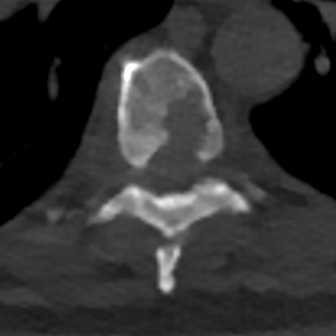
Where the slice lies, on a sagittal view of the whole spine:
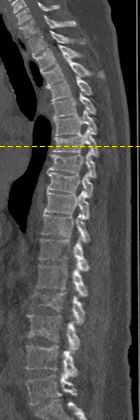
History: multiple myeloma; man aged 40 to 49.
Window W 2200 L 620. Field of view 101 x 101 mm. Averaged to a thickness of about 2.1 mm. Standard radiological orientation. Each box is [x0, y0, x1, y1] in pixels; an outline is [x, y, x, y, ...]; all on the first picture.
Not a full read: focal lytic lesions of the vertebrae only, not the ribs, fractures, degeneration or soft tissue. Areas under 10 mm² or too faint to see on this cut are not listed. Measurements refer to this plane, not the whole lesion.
Top picture: axial CT of the spine, zoomed in, 40 keV virtual monoenergetic image; non-contrast, dual-layer spectral CT.
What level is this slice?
Levels in the slice: T6 and T7.
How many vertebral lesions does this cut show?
One osteolytic lesion.
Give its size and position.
Osteolytic lesion, 19 x 14 mm, at [161, 90, 208, 151].